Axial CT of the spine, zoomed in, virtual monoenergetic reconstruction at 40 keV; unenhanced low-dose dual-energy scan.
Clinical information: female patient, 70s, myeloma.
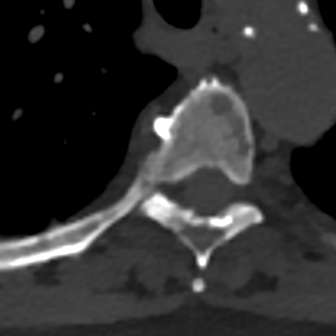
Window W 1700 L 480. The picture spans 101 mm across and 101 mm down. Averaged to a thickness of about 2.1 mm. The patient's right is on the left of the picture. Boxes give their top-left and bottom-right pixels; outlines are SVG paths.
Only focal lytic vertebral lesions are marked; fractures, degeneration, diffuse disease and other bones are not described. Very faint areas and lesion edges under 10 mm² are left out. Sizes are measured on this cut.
Thoracic spine.
The slice passes through T5.
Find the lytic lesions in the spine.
Lytic lesion, 11 mm, at x1=184 y1=224 x2=221 y2=248. Lytic lesion, 8 mm, at x1=210 y1=93 x2=231 y2=115.
In all, two lytic lesions on this image. Largest: 11 mm.